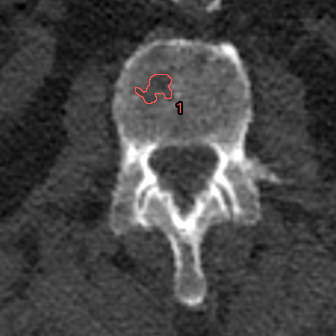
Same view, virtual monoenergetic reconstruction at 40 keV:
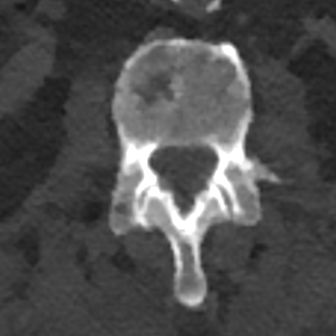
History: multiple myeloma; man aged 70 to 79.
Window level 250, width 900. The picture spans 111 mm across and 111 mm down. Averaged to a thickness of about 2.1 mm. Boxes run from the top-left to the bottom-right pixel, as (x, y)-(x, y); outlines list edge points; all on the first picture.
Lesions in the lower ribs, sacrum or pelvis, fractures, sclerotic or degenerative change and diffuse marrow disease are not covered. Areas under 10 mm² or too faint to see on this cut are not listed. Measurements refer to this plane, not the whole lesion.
First image: axial CT slice, enlarged on the vertebra, monoenergetic 80 keV image; non-contrast, dual-layer spectral CT.
The slice lies in the lumbar spine.
Levels in the slice: L1 and L2.
L2 lies at (109, 39)-(276, 234).
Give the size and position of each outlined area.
1. 12 by 8 mm lytic lesion, outline (155, 75) (166, 75) (170, 79) (167, 85) (170, 96) (166, 97) (163, 92) (155, 92) (153, 94) (155, 99) (147, 102) (136, 91) (136, 88) (143, 93) (146, 92) (151, 78).